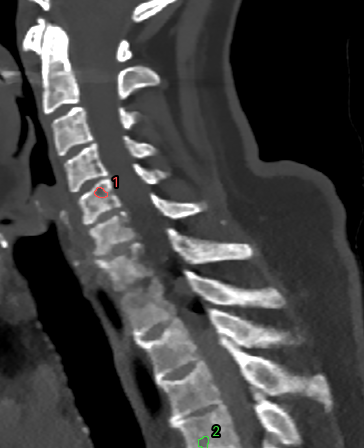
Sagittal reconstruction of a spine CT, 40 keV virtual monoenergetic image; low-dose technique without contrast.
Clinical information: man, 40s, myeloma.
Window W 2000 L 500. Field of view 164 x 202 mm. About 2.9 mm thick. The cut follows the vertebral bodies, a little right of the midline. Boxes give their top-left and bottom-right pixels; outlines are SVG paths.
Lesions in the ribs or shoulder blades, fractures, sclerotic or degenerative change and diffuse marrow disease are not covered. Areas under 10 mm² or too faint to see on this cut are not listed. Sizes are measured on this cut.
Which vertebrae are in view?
The image shows C1 to T4.
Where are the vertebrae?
C1: x1=25 y1=19 x2=130 y2=61
C2: x1=39 y1=26 x2=159 y2=112
C3: x1=51 y1=107 x2=135 y2=155
C4: x1=64 y1=137 x2=154 y2=192
C5: x1=79 y1=164 x2=168 y2=223
C6: x1=90 y1=194 x2=202 y2=253
C7: x1=97 y1=228 x2=252 y2=290
T1: x1=123 y1=271 x2=284 y2=335
T2: x1=136 y1=309 x2=302 y2=380
T3: x1=160 y1=339 x2=330 y2=421
T4: x1=173 y1=395 x2=298 y2=447
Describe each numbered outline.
1. Focal lytic lesion, 5 by 4 mm, at x1=95 y1=188 x2=106 y2=196.
2. Focal lytic lesion, partly visible, at x1=199 y1=437 x2=207 y2=447.